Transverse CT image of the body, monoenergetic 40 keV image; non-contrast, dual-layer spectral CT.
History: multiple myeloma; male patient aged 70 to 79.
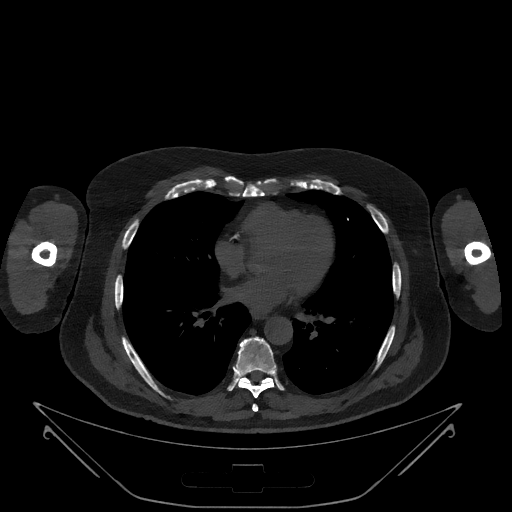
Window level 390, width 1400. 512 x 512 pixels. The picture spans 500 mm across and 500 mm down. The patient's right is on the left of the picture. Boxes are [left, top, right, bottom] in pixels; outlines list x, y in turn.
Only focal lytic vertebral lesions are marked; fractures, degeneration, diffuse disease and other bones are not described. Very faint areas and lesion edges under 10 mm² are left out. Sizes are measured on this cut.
Region: thoracic spine.
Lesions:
No lytic lesion was outlined on this cut.